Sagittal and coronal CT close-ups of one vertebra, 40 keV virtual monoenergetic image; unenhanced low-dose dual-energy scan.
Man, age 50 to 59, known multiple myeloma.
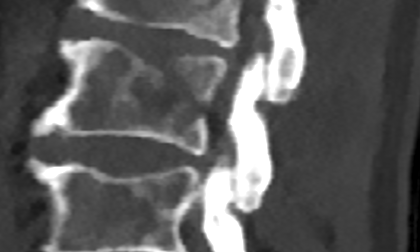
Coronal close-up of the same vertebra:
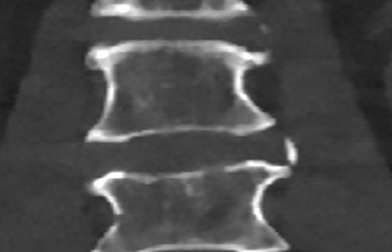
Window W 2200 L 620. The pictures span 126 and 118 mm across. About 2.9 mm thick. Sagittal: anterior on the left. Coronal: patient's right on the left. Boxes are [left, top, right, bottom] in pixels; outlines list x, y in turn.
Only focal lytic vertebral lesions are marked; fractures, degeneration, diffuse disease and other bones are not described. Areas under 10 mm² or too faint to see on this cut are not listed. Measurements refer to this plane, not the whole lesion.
Lumbar spine.
The pictures are centered on L3. Also in view: L2 and L4.
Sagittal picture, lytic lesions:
Focal osteolytic lesion, partly shown, at [107, 0, 167, 20]. 23 mm focal osteolytic lesion, in 2 parts (size of the first), outline [167, 69, 173, 70, 187, 83, 195, 100, 203, 106, 180, 132, 173, 129, 171, 113, 148, 124, 139, 122, 141, 108, 130, 88, 136, 77, 145, 75, 146, 81, 153, 88, 160, 88, 163, 85, 163, 73] and outline [113, 51, 123, 53, 130, 60, 129, 68, 115, 78, 116, 86, 109, 97, 108, 105, 101, 106, 98, 110, 108, 116, 101, 123, 115, 127, 83, 130, 76, 123, 71, 109, 77, 101, 86, 100, 84, 94, 89, 89, 88, 73]. Focal osteolytic lesion, 29 mm, in 3 parts (size of the first), outline [74, 178, 81, 179, 83, 185, 97, 188, 104, 183, 126, 187, 134, 198, 154, 207, 157, 226, 143, 233, 137, 242, 131, 236, 136, 233, 132, 224, 106, 224, 106, 235, 97, 240, 93, 239, 92, 230, 62, 227, 76, 207, 67, 193], outline [174, 173, 183, 173, 188, 181, 178, 203, 173, 208, 168, 208, 162, 205, 161, 200, 154, 199, 142, 182, 163, 185] and [158, 231, 172, 246].
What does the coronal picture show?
Partly shown focal osteolytic lesion, at [164, 0, 201, 9]. 39 mm focal osteolytic lesion, outline [159, 50, 177, 50, 203, 61, 220, 59, 233, 78, 230, 90, 236, 120, 199, 123, 192, 116, 190, 123, 181, 123, 177, 117, 168, 117, 163, 101, 151, 95, 143, 99, 146, 86, 131, 77, 123, 85, 131, 95, 133, 118, 158, 126, 118, 129, 113, 112, 120, 87, 117, 65, 135, 54]. 37 mm focal osteolytic lesion, outline [122, 182, 130, 193, 132, 185, 161, 182, 166, 193, 173, 191, 171, 187, 181, 185, 192, 198, 192, 206, 204, 211, 212, 207, 209, 192, 228, 192, 237, 205, 230, 209, 227, 221, 210, 229, 166, 221, 151, 223, 140, 233, 119, 233, 126, 212, 117, 198, 117, 185].